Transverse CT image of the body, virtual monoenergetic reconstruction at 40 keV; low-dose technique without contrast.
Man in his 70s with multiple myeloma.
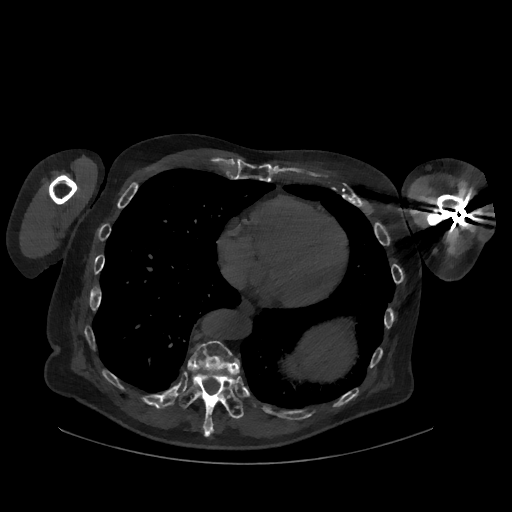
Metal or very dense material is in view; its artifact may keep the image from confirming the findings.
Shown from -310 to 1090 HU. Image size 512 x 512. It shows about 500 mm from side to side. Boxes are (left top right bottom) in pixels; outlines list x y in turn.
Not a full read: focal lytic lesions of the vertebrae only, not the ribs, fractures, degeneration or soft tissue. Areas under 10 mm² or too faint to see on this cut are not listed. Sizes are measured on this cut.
The slice lies in the thoracic spine.
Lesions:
- Osteolytic lesion, 14 x 8 mm, at (197 347 204 359).
- Osteolytic lesion, 23 x 14 mm, seen as 2 separate areas, of which the first was measured, (206 343 227 356) and (224 356 233 362).
- Osteolytic lesion, 6 x 5 mm, seen as 2 separate areas, of which the first was measured, (224 382 228 386) and (224 390 229 393).
- Osteolytic lesion, 19 x 8 mm, at (227 398 240 414).